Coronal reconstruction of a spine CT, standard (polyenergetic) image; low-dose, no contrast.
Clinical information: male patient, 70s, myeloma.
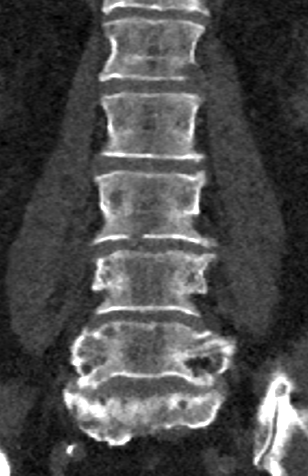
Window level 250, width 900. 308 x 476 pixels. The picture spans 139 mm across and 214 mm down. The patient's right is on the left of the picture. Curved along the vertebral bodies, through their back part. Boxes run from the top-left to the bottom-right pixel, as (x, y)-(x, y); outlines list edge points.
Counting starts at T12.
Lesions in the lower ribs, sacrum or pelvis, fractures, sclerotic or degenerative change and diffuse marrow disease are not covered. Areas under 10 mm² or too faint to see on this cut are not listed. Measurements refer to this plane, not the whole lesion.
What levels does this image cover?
The image shows T12 to L5.
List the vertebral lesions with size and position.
- 8 by 6 mm focal osteolytic lesion, at (181, 65)-(195, 78).
- 7 by 5 mm focal osteolytic lesion, at (112, 192)-(122, 206).
- 4 by 3 mm focal osteolytic lesion, at (105, 327)-(114, 334).
- 7 by 6 mm focal osteolytic lesion, at (127, 346)-(139, 359).